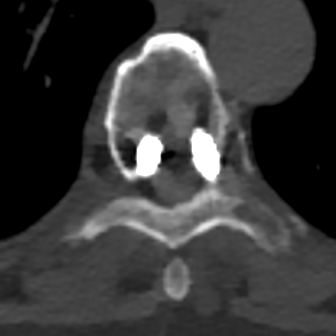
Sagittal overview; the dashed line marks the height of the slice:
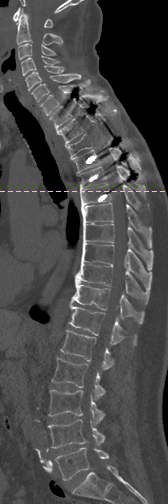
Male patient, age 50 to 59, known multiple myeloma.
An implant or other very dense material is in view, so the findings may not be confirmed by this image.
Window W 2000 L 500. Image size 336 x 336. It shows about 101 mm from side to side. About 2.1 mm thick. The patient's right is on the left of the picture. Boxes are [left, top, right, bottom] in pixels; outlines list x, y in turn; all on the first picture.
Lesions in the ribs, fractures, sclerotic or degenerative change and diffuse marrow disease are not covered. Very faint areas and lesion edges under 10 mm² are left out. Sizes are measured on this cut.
First image: spine CT, axial close-up, virtual monoenergetic reconstruction at 40 keV; unenhanced low-dose dual-energy scan.
Levels in the slice: T5 and T6.
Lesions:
No lytic lesion is recorded on this cut.